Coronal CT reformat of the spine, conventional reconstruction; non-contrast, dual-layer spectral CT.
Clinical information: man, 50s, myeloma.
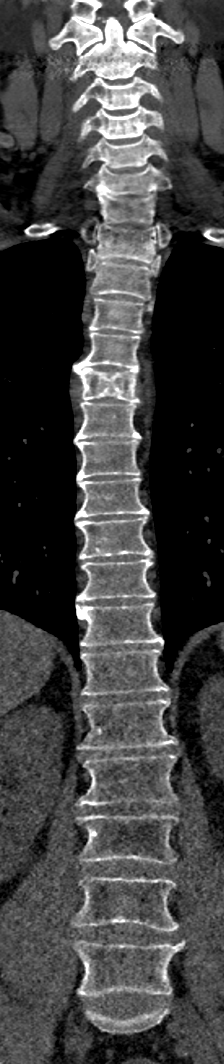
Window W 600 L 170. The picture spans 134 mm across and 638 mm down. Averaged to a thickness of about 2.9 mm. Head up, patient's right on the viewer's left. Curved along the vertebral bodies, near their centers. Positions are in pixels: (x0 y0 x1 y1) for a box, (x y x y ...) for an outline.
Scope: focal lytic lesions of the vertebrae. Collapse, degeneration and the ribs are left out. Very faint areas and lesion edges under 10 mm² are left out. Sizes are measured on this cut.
Levels shown: C1 to L5.
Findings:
- Osteolytic lesion, 8 x 6 mm, at (93 85 105 94).
- Osteolytic lesion, 12 x 4 mm, at (90 375 97 394).
- Osteolytic lesion, 6 x 4 mm, at (107 459 116 466).
- Osteolytic lesion, 10 x 6 mm, at (87 524 101 534).